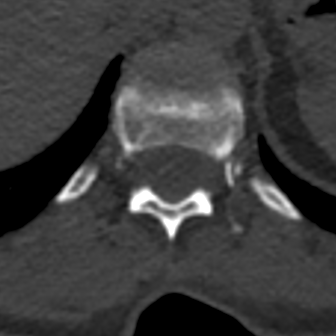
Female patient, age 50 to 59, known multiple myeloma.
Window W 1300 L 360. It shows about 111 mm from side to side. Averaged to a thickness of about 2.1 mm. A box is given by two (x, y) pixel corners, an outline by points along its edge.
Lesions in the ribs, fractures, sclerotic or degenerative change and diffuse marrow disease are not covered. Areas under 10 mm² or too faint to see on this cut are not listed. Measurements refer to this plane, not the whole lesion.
Transverse CT image centered on the spine, conventional image; unenhanced low-dose dual-energy scan.
The slice lies in the thoracic spine.
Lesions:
[{"label": "focal lytic lesion", "size": "7 by 3 mm", "location": "(128, 121)-(138, 141)"}]